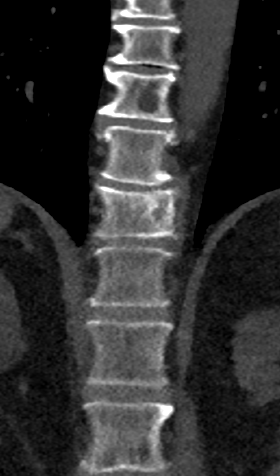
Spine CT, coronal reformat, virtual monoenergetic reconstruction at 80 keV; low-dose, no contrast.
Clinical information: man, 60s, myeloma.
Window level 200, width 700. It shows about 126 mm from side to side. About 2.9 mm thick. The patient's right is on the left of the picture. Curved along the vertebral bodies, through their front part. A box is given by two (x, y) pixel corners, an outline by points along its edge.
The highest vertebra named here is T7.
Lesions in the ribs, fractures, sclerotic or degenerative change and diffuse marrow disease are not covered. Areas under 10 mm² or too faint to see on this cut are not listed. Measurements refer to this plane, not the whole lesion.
Vertebrae in view: T7 to L2.
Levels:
T7: (117, 0)-(174, 18); T8: (111, 25)-(178, 68); T9: (99, 69)-(174, 121); T10: (101, 126)-(172, 184); T11: (95, 187)-(176, 237); T12: (88, 247)-(170, 306); L1: (86, 320)-(172, 386); L2: (80, 402)-(172, 473)
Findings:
- Lytic lesion, 15 by 10 mm, seen as 2 separate areas, of which the first was measured, (136, 81)-(157, 111) and (128, 80)-(140, 97).
- Lytic lesion, 6 by 4 mm, at (154, 209)-(163, 219).
- Lytic lesion, 5 by 2 mm, at (108, 257)-(113, 268).
- Lytic lesion, 10 by 7 mm, at (134, 443)-(148, 463).